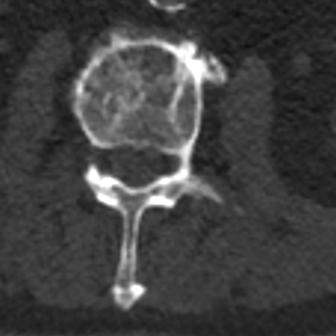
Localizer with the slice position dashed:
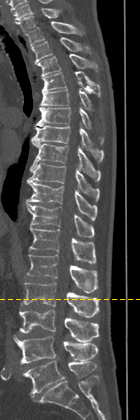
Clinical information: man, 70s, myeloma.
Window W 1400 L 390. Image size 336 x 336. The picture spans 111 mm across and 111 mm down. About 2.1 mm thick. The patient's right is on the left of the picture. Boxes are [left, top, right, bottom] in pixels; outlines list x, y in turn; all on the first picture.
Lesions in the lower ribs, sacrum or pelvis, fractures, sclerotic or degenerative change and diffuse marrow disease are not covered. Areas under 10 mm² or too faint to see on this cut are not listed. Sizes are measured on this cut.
First image: axial CT of the spine, zoomed in, conventional reconstruction; low-dose, no contrast.
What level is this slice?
The slice passes through L2.
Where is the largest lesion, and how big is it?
No lytic lesion is recorded on this cut.